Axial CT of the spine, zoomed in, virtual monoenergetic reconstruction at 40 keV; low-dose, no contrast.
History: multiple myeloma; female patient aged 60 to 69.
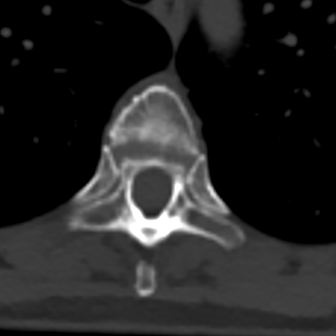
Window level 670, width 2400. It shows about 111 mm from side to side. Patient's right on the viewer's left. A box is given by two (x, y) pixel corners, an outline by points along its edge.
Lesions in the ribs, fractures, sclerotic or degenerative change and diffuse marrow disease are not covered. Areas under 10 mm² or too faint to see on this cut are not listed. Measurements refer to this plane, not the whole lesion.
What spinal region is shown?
Region: thoracic spine.
Levels in the slice: T4 and T5.
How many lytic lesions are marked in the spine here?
One focal osteolytic lesion.
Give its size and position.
- 1.3 x 0.4 cm focal osteolytic lesion, outline (165, 98) (170, 98) (177, 105) (186, 120) (185, 132) (175, 125) (172, 111) (163, 101).